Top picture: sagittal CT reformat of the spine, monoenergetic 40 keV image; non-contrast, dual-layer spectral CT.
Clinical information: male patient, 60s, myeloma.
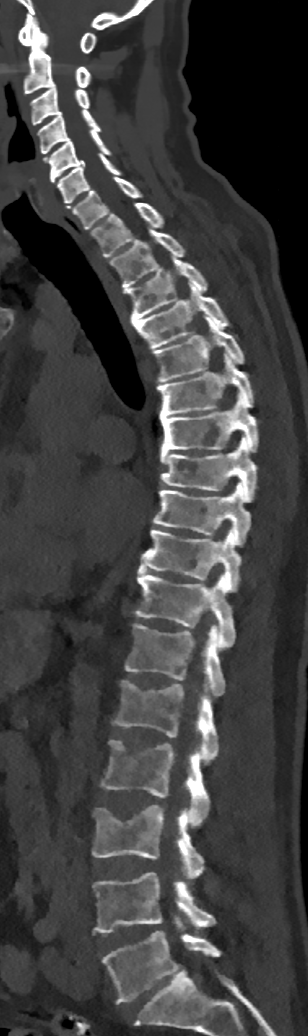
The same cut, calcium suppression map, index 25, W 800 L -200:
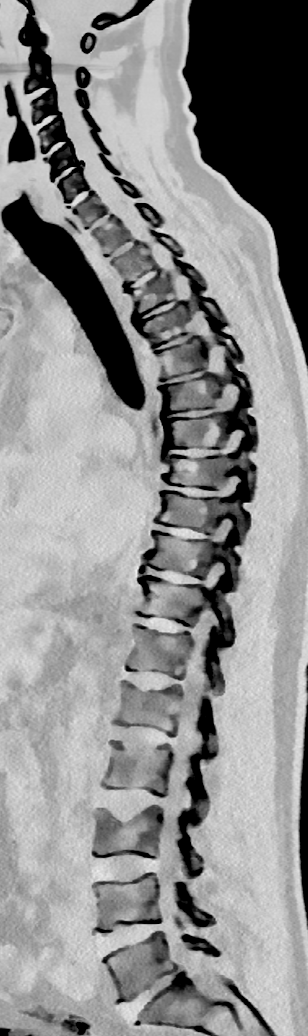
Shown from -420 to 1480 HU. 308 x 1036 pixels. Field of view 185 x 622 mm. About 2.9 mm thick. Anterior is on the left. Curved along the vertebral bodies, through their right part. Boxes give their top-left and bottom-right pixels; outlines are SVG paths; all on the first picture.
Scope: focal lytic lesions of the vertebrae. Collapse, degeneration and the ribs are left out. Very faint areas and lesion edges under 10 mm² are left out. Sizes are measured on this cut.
The image shows C1 to L5.
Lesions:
10 mm focal osteolytic lesion, at x1=104 y1=238 x2=112 y2=253. Focal osteolytic lesion, 14 mm, at x1=129 y1=260 x2=146 y2=280. 4 mm focal osteolytic lesion, at x1=139 y1=248 x2=145 y2=253. 10 mm focal osteolytic lesion, at x1=144 y1=294 x2=156 y2=307. 5 mm focal osteolytic lesion, at x1=167 y1=294 x2=174 y2=300. 6 mm focal osteolytic lesion, at x1=161 y1=331 x2=170 y2=338. Focal osteolytic lesion, 5 mm, at x1=174 y1=327 x2=180 y2=333. 7 mm focal osteolytic lesion, at x1=185 y1=324 x2=196 y2=331. 10 mm focal osteolytic lesion, at x1=161 y1=356 x2=173 y2=371. 10 mm focal osteolytic lesion, at x1=196 y1=381 x2=206 y2=393. Focal osteolytic lesion, 15 mm, at x1=202 y1=423 x2=218 y2=446. 12 mm focal osteolytic lesion, at x1=177 y1=459 x2=197 y2=473. Focal osteolytic lesion, 5 mm, at x1=200 y1=508 x2=206 y2=514. 19 mm focal osteolytic lesion, at x1=174 y1=541 x2=195 y2=568. Focal osteolytic lesion, 10 mm, at x1=159 y1=719 x2=172 y2=729. Focal osteolytic lesion, 14 mm, at x1=115 y1=885 x2=137 y2=896. 8 mm focal osteolytic lesion, in 2 parts (size of the first), x1=137 y1=945 x2=149 y2=950 and x1=164 y1=960 x2=172 y2=967.
In all, 17 focal osteolytic lesions on this image. The largest measures 19 mm.